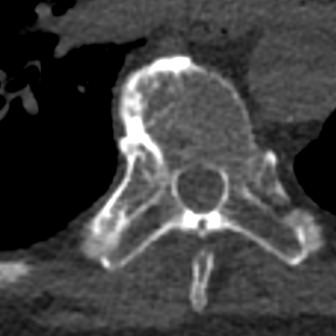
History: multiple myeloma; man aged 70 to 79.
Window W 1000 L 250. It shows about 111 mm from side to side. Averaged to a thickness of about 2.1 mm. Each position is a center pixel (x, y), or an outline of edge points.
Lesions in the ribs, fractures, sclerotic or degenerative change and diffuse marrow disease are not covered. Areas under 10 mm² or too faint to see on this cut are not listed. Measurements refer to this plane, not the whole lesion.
Transverse CT image centered on the spine, conventional reconstruction; non-contrast, dual-layer spectral CT.
Region: thoracic spine.
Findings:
13 x 10 mm focal osteolytic lesion, outline (171, 128) (191, 138) (190, 145) (174, 150) (174, 153) (180, 157) (180, 163) (176, 168) (169, 165) (158, 139).
Summary: one focal osteolytic lesion.